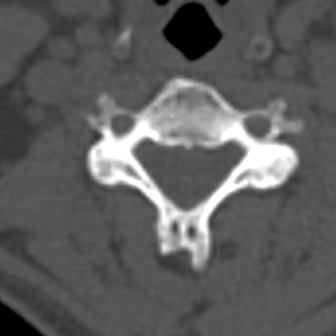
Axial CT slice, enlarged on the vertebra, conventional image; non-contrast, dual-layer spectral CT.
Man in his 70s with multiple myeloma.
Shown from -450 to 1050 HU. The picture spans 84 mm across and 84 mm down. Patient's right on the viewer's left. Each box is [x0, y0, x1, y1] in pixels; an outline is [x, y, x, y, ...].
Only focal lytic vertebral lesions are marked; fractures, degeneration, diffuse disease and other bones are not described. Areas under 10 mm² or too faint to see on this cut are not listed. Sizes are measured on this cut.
Cervical spine.
Vertebra: [87, 79, 301, 268].
Lesions:
No lytic lesion was outlined on this cut.